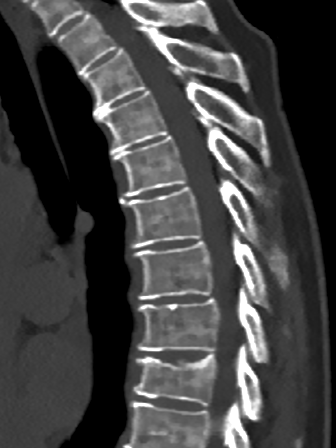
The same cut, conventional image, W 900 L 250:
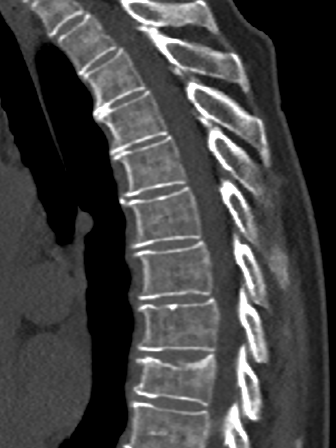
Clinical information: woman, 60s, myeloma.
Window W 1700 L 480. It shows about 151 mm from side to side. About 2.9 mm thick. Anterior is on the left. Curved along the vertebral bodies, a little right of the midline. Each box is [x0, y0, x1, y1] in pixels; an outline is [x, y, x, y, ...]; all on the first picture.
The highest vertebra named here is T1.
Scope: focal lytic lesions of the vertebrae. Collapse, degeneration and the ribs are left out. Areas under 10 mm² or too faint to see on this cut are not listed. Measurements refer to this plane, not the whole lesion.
First image: spine CT, sagittal reformat, 40 keV virtual monoenergetic image; unenhanced low-dose dual-energy scan.
Levels shown: T1 to T10.
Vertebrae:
T1: [30, 0, 83, 35]
T2: [58, 0, 215, 74]
T3: [84, 27, 248, 116]
T4: [98, 82, 270, 162]
T5: [114, 119, 263, 195]
T6: [127, 180, 285, 280]
T7: [136, 240, 267, 303]
T8: [140, 293, 265, 362]
T9: [134, 345, 261, 419]
T10: [123, 403, 250, 447]
Lesions:
11 x 5 mm lytic lesion, at [112, 114, 129, 134].
10 x 5 mm lytic lesion, at [171, 268, 183, 287].
5 x 4 mm lytic lesion, at [149, 311, 157, 322].
6 x 3 mm lytic lesion, at [136, 435, 148, 442].